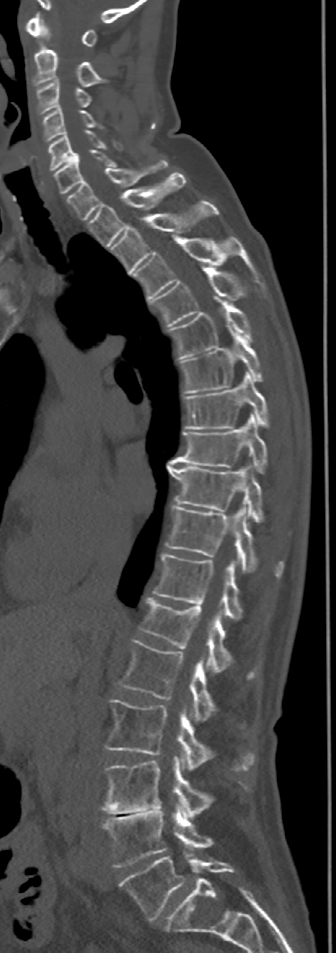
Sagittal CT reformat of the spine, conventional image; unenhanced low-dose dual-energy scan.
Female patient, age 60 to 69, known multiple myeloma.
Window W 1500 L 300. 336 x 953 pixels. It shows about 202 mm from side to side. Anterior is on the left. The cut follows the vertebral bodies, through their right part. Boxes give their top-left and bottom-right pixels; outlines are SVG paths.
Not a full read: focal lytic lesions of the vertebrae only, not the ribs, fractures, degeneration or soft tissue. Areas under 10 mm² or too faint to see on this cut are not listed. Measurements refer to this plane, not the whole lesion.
Vertebrae in view: C1 to L5.
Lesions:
| Finding | Size | Location |
|---|---|---|
| lytic lesion | 6 by 3 mm | x1=42 y1=90 x2=52 y2=94 |
| lytic lesion | 9 by 7 mm | x1=59 y1=173 x2=71 y2=186 |
| lytic lesion | 6 by 4 mm | seen as 2 separate areas, of which the first was measured, x1=92 y1=222 x2=100 y2=229 and x1=100 y1=232 x2=110 y2=237 |
| lytic lesion | 12 by 7 mm | x1=192 y1=244 x2=211 y2=256 |
| lytic lesion | 5 by 3 mm | x1=170 y1=296 x2=177 y2=301 |
| lytic lesion | 18 by 12 mm | seen as 2 separate areas, of which the first was measured, x1=184 y1=324 x2=208 y2=350 and x1=199 y1=318 x2=212 y2=331 |
| lytic lesion | 7 by 3 mm | x1=199 y1=359 x2=204 y2=370 |
| lytic lesion | 10 by 3 mm | x1=218 y1=367 x2=222 y2=383 |
| lytic lesion | 14 by 5 mm | seen as 2 separate areas, of which the first was measured, x1=206 y1=404 x2=215 y2=425 and x1=201 y1=406 x2=206 y2=419 |
| lytic lesion | 9 by 5 mm | x1=215 y1=475 x2=222 y2=488 |
| lytic lesion | 8 by 3 mm | x1=187 y1=518 x2=191 y2=530 |
| lytic lesion | 19 by 9 mm | seen as 2 separate areas, of which the first was measured, x1=121 y1=709 x2=136 y2=740 and x1=117 y1=706 x2=123 y2=713 |
| lytic lesion | 14 by 8 mm | x1=144 y1=709 x2=160 y2=727 |
| lytic lesion | 8 by 6 mm | seen as 2 separate areas, of which the first was measured, x1=142 y1=772 x2=152 y2=784 and x1=129 y1=776 x2=136 y2=782 |
| lytic lesion | 6 by 5 mm | x1=140 y1=843 x2=148 y2=852 |
| lytic lesion | 14 by 7 mm | x1=131 y1=878 x2=148 y2=896 |
| lytic lesion | 9 by 6 mm | x1=147 y1=869 x2=160 y2=881 |